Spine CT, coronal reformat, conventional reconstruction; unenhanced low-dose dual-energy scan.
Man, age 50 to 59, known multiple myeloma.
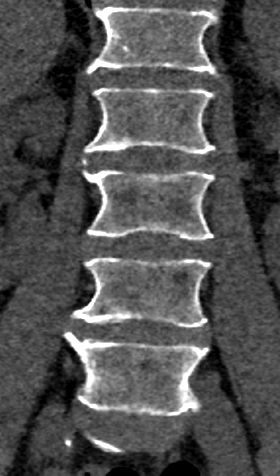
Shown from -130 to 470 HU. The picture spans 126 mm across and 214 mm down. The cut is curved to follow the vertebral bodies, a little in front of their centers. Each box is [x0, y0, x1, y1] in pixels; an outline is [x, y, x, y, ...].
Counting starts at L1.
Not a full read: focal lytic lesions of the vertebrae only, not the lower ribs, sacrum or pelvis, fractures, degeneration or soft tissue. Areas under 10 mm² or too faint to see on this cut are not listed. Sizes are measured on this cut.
Levels shown: L1 to L5.
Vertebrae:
L1: [88, 8, 216, 73]; L2: [85, 88, 214, 152]; L3: [84, 170, 212, 240]; L4: [72, 258, 210, 327]; L5: [64, 333, 208, 415]
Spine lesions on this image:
- 13 x 8 mm lytic lesion, outline [130, 186, 136, 186, 140, 191, 135, 194, 135, 201, 133, 203, 125, 203, 114, 199, 113, 195, 115, 193, 127, 190].
- 7 x 5 mm lytic lesion, at [172, 272, 187, 282].